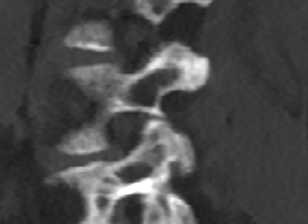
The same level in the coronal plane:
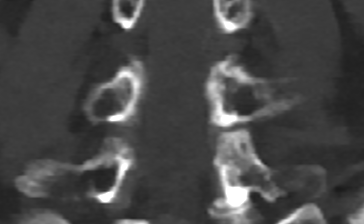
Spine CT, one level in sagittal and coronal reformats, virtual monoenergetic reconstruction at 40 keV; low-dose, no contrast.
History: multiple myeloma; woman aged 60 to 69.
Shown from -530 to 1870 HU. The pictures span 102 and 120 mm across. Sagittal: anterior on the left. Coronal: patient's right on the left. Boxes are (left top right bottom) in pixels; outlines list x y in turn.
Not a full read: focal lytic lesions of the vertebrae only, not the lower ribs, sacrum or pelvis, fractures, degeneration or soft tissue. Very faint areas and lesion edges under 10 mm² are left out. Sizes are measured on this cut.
Region: lumbar spine.
Centered on L4. Neighbors in view: L3 and L5.
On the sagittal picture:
10 x 7 mm focal lytic lesion, at (132 78 154 104).
10 x 4 mm focal lytic lesion, at (120 167 148 180).
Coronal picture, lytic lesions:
8 x 8 mm focal lytic lesion, at (232 88 257 113).
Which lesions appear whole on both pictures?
The lesion at (132 78 154 104) (sagittal) is the one at (232 88 257 113) (coronal): 7 mm front to back, 8 mm side to side, 9 mm tall.